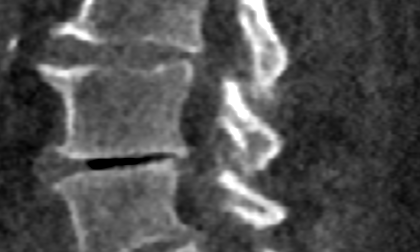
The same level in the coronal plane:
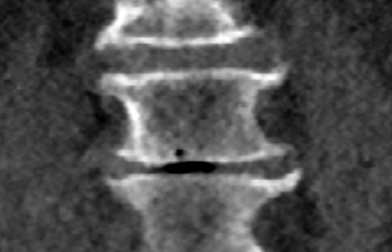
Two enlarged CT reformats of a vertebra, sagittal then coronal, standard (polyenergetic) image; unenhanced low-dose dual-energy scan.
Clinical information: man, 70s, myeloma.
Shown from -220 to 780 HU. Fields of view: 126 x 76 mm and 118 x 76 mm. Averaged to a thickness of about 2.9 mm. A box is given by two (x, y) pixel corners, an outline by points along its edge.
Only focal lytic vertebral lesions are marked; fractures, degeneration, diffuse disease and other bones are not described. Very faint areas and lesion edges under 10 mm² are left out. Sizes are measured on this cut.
Lumbar spine.
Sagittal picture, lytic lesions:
8 by 6 mm osteolytic lesion, at (79, 76)-(104, 97).
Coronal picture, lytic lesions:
13 by 7 mm osteolytic lesion, outline (216, 81) (227, 87) (227, 96) (214, 102) (205, 112) (204, 118) (199, 119) (196, 115) (205, 106) (205, 97) (199, 92) (203, 87) (214, 89).
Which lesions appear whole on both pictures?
The lesion at (79, 76)-(104, 97) (sagittal) is the one at (196, 81)-(227, 119) (coronal): 8 mm front to back, 9 mm side to side, 12 mm tall.